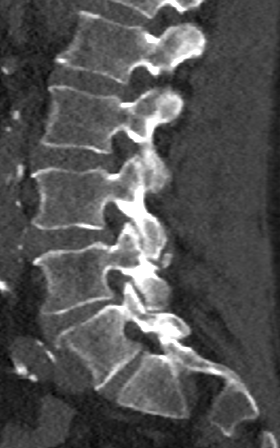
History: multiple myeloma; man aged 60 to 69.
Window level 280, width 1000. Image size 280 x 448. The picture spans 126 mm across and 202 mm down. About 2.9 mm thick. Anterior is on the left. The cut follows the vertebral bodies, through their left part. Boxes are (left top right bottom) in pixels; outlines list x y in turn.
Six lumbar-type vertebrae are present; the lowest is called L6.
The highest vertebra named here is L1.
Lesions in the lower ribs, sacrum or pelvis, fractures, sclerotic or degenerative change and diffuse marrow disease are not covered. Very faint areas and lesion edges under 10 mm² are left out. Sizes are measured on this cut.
Sagittal CT reformat of the spine, conventional image; non-contrast, dual-layer spectral CT.
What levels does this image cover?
Levels shown: L1 to L6.
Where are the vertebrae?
L1: (110 0 203 17); L2: (56 11 203 83); L3: (40 86 182 191); L4: (31 155 165 259); L5: (33 222 170 314); L6: (71 282 189 388)
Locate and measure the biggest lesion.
No lytic lesion is recorded on this cut.